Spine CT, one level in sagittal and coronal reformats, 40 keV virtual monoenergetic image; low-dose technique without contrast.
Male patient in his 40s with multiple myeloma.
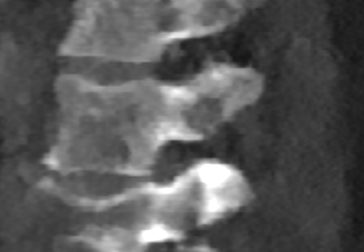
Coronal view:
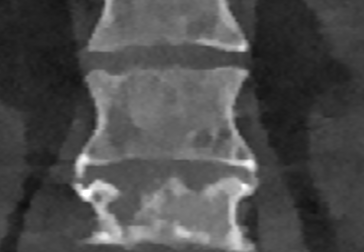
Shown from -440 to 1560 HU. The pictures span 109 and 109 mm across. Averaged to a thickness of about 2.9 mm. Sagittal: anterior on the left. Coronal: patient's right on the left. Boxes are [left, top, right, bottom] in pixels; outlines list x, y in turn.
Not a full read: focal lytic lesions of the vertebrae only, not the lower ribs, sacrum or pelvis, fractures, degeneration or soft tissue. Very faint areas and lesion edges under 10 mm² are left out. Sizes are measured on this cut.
Thoracic and lumbar spine.
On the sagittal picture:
6 by 5 mm osteolytic lesion, at [158, 14, 174, 29].
12 by 9 mm osteolytic lesion, at [93, 132, 129, 162].
27 by 12 mm osteolytic lesion, outline [49, 194, 65, 205, 76, 206, 84, 212, 100, 212, 120, 204, 130, 204, 134, 210, 134, 219, 130, 228, 115, 224, 103, 229, 88, 223, 74, 235, 54, 234, 53, 209, 47, 202].
7 by 5 mm osteolytic lesion, at [184, 212, 200, 234].
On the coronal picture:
- 7 by 4 mm osteolytic lesion, at [196, 20, 216, 34].
- 10 by 8 mm osteolytic lesion, at [108, 118, 140, 151].
- 7 by 5 mm osteolytic lesion, in 2 parts (size of the first), [194, 130, 211, 151] and [213, 128, 229, 153].
- 12 by 9 mm osteolytic lesion, at [108, 188, 140, 224].
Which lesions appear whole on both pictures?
The lesion at [93, 132, 129, 162] (sagittal) is the one at [108, 118, 140, 151] (coronal): 11 mm front to back, 10 mm side to side, 10 mm tall.
The lesion at [47, 194, 134, 235] (sagittal) is the one at [108, 188, 140, 224] (coronal): 26 mm front to back, 10 mm side to side, 12 mm tall.